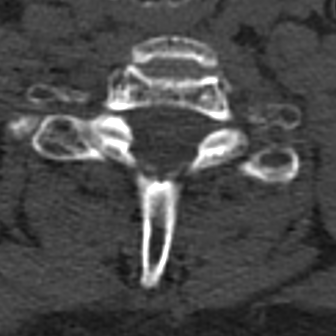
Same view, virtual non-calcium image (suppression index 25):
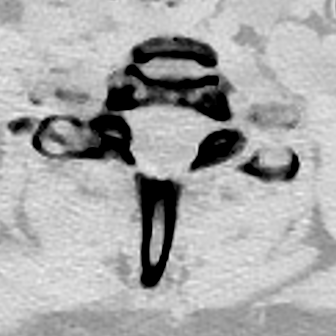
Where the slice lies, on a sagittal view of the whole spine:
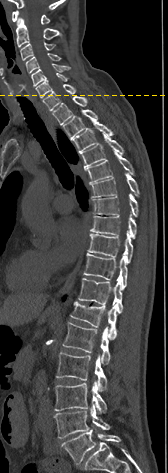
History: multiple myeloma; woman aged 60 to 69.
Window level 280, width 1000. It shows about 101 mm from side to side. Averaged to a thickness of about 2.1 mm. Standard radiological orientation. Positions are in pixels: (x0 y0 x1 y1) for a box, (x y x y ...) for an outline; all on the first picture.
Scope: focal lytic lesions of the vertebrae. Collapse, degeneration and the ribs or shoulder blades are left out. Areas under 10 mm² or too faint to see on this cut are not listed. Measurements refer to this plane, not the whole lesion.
First image: spine CT, axial close-up, standard (polyenergetic) image; low-dose, no contrast.
Levels in the slice: C6, C7 and T1.
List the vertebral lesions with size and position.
Lytic lesion, 5 x 3 mm, at (186 90 202 100).
Total: one lytic lesion.